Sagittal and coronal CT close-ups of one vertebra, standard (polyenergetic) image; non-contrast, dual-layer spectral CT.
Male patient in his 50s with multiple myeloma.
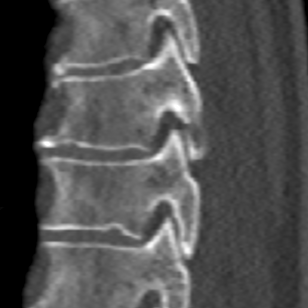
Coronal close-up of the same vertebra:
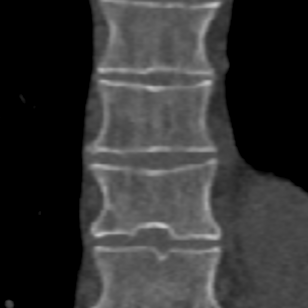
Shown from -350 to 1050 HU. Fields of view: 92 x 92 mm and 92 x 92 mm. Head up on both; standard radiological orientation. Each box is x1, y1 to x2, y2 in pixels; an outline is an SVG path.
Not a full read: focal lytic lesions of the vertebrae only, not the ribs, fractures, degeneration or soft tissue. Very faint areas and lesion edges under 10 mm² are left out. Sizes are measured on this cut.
Thoracic spine.
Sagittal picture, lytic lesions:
Osteolytic lesion, 4 mm, at x1=115 y1=21 x2=128 y2=34. 6 mm osteolytic lesion, at x1=89 y1=116 x2=100 y2=134. 5 mm osteolytic lesion, at x1=190 y1=126 x2=202 y2=140. Osteolytic lesion, 6 mm, at x1=147 y1=169 x2=164 y2=187.
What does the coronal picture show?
7 mm osteolytic lesion, at x1=122 y1=15 x2=130 y2=38. Osteolytic lesion, 9 mm, at x1=107 y1=119 x2=130 y2=145.
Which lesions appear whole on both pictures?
The lesion at x1=89 y1=116 x2=100 y2=134 (sagittal) is the one at x1=107 y1=119 x2=130 y2=145 (coronal): 3 mm front to back, 7 mm side to side, 8 mm tall.